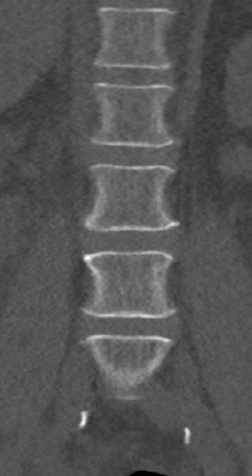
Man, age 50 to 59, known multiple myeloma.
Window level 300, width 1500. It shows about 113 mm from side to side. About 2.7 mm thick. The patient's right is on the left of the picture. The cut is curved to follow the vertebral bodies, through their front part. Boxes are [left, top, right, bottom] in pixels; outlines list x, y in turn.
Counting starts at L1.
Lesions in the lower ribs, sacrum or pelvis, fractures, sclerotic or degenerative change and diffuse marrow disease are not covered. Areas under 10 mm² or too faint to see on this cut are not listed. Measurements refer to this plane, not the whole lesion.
Coronal reconstruction of a spine CT, conventional image; low-dose technique without contrast.
Levels shown: L1 to L5.
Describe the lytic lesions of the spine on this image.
No lytic lesion was outlined on this cut.